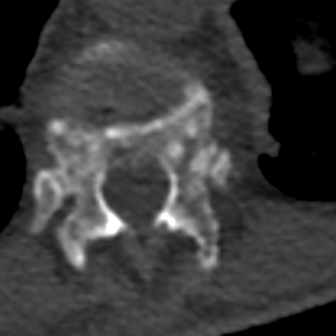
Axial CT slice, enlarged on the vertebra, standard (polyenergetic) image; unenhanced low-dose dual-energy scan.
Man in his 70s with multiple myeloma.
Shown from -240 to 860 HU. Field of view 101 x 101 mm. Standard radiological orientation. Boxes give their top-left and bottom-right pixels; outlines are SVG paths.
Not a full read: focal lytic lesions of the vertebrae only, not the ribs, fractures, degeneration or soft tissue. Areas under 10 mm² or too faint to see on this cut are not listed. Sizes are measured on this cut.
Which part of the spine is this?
Thoracic spine.
The slice passes through T12.
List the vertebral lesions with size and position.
8 x 4 mm focal lytic lesion, at x1=181 y1=138 x2=196 y2=163.